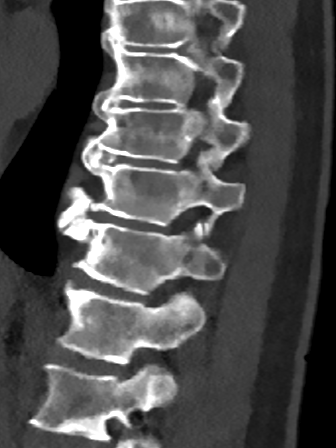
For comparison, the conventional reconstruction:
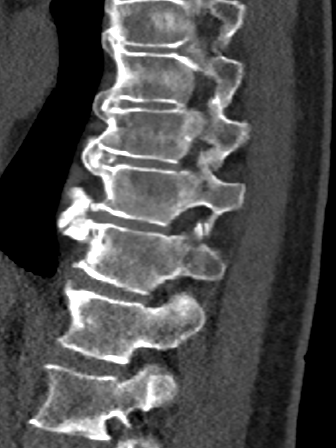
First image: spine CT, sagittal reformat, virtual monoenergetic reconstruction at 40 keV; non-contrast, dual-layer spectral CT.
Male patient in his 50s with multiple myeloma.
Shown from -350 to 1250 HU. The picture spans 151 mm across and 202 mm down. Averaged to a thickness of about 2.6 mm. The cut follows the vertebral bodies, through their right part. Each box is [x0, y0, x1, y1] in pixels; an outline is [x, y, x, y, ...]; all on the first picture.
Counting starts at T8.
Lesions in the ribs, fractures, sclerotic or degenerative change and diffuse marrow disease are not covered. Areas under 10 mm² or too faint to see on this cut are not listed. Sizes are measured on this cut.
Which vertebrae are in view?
The image shows T8 to L2.
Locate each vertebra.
T8: [108, 0, 245, 46]
T9: [105, 48, 243, 108]
T10: [91, 100, 249, 167]
T11: [57, 143, 245, 232]
T12: [64, 220, 225, 294]
L1: [57, 282, 203, 383]
L2: [30, 365, 158, 447]
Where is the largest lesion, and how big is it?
Osteolytic lesion, 13 mm, at [122, 10, 146, 35].
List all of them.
- Osteolytic lesion, 13 mm, at [122, 10, 146, 35].
- Osteolytic lesion, 6 mm, at [181, 252, 192, 262].